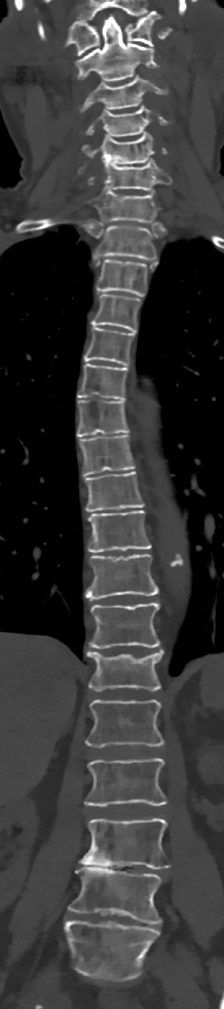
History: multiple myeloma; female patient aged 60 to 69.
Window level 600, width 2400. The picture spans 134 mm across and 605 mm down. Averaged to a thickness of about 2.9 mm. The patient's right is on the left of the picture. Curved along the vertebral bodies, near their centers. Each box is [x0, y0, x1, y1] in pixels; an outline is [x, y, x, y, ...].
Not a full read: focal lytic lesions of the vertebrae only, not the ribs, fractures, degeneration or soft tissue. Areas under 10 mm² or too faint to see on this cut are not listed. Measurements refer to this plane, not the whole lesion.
Spine CT, coronal reformat, virtual monoenergetic reconstruction at 40 keV; unenhanced low-dose dual-energy scan.
Vertebrae in view: C1 to L5.
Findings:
0.6 x 0.3 cm focal lytic lesion, seen as 2 separate areas, of which the first was measured, [107, 60, 116, 64] and [107, 52, 117, 58]. 0.8 x 0.3 cm focal lytic lesion, at [100, 90, 112, 94]. 1.0 x 0.5 cm focal lytic lesion, at [126, 83, 139, 93]. 0.8 x 0.4 cm focal lytic lesion, at [137, 139, 148, 150]. Focal lytic lesion, 0.6 x 0.4 cm, at [100, 280, 107, 286]. Focal lytic lesion, 1.4 x 0.5 cm, at [134, 267, 143, 289]. 1.0 x 0.5 cm focal lytic lesion, at [89, 342, 99, 356]. Focal lytic lesion, 0.9 x 0.5 cm, at [85, 381, 99, 390]. 1.4 x 0.7 cm focal lytic lesion, at [88, 401, 99, 423]. Focal lytic lesion, 0.8 x 0.7 cm, at [92, 443, 104, 455]. 1.6 x 0.5 cm focal lytic lesion, at [131, 564, 139, 590]. Focal lytic lesion, 1.3 x 0.7 cm, at [101, 722, 121, 734]. Focal lytic lesion, 0.8 x 0.5 cm, at [131, 715, 144, 723]. Focal lytic lesion, 1.2 x 0.6 cm, at [105, 823, 115, 842]. 0.6 x 0.4 cm focal lytic lesion, at [145, 853, 151, 861]. 0.6 x 0.3 cm focal lytic lesion, at [160, 856, 167, 863]. Focal lytic lesion, 0.7 x 0.4 cm, at [81, 928, 92, 935]. 0.6 x 0.2 cm focal lytic lesion, at [128, 936, 137, 939].
Summary: 18 focal lytic lesions. The largest measures 1.6 x 0.5 cm.